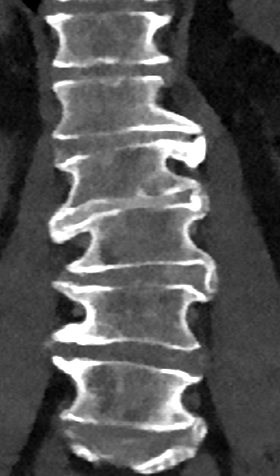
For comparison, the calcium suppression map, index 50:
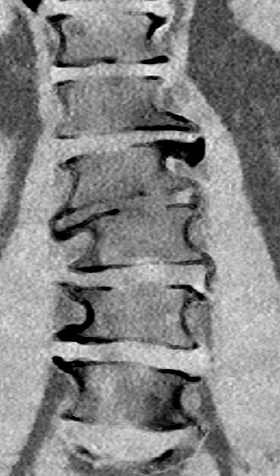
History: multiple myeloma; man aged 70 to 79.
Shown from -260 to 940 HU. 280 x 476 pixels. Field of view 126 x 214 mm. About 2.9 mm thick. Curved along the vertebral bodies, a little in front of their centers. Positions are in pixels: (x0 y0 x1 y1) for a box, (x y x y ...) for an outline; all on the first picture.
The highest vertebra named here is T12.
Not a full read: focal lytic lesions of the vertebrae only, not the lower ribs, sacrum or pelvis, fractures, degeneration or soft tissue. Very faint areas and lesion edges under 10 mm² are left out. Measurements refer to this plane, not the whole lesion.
Top picture: coronal reconstruction of a spine CT, 40 keV virtual monoenergetic image; low-dose technique without contrast.
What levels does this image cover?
Vertebrae in view: T12 to L5.
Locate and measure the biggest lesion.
10 by 7 mm lytic lesion, at (101 246 118 263).